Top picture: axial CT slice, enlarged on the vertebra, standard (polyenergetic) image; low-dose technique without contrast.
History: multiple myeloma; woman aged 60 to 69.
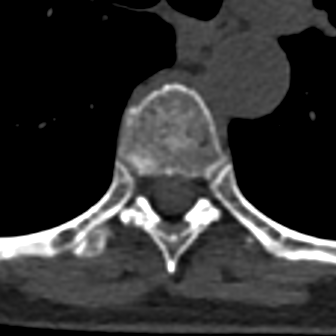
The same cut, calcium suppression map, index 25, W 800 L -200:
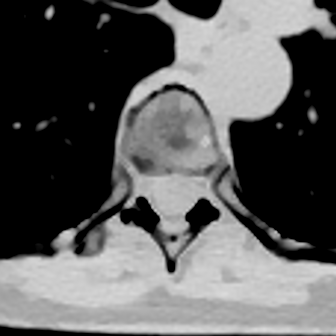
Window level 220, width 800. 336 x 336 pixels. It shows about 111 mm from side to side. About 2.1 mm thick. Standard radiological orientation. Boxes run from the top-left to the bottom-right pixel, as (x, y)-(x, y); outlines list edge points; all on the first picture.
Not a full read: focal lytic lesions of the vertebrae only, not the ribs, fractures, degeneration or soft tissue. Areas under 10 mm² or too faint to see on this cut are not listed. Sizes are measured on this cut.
The slice lies in the thoracic spine.
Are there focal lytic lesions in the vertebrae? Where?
No lytic lesion was outlined on this cut.